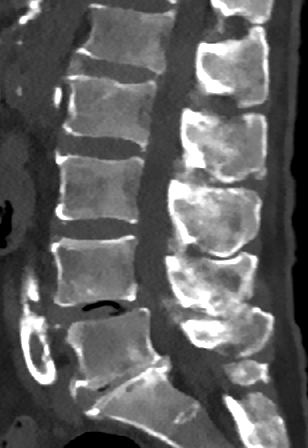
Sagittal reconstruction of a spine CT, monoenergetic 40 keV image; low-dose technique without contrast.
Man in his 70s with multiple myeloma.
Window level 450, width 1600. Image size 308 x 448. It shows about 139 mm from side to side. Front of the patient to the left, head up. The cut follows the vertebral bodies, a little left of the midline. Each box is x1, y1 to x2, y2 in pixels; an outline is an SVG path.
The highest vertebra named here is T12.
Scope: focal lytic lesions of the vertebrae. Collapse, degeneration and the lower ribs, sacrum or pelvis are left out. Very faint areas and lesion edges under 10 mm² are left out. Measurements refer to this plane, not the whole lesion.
Vertebrae in view: T12 to L5.
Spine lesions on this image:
No focal lytic lesion is marked on this image.